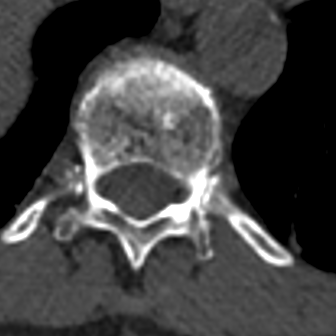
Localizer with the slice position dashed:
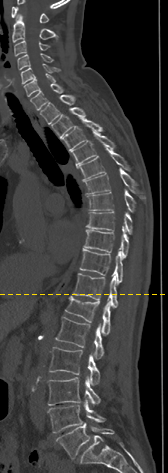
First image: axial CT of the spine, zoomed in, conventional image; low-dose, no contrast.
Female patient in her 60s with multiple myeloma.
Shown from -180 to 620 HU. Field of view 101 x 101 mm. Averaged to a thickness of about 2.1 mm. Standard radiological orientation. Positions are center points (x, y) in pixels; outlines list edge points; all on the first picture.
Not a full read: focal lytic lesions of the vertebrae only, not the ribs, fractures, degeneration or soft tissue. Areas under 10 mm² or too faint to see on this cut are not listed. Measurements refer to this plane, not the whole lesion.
The slice passes through T11.
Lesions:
[{"label": "focal lytic lesion", "size": "6 x 3 mm", "location": "center (134, 145)"}]